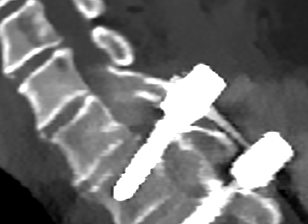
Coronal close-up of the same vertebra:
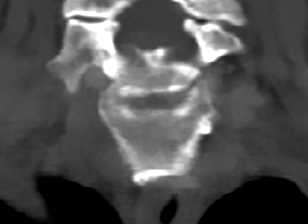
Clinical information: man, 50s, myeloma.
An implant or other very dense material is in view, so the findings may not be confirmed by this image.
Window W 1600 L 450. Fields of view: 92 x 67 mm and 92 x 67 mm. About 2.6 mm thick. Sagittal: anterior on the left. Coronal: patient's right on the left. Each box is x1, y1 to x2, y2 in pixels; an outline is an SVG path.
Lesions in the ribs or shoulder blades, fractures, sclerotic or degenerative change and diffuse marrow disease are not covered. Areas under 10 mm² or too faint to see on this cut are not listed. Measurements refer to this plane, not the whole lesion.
Sagittal and coronal CT close-ups of one vertebra, virtual monoenergetic reconstruction at 40 keV; low-dose technique without contrast.
The pictures show the cervical and thoracic spine.
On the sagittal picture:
10 x 5 mm osteolytic lesion, at x1=17 y1=16 x2=38 y2=44.
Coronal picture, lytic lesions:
No focal lytic lesion is marked on this image.